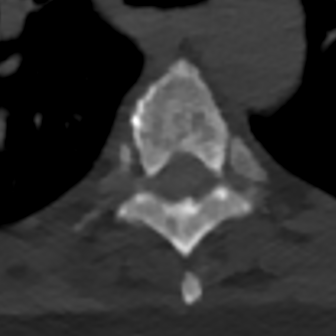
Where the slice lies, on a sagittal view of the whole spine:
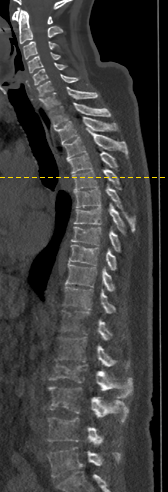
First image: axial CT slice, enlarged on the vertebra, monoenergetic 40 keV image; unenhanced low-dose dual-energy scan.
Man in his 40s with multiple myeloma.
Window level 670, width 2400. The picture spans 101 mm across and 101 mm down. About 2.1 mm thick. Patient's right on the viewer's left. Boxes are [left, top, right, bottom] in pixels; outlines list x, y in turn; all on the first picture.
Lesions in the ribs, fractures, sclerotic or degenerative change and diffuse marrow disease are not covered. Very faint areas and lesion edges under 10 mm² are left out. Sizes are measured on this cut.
The slice cuts parts of T4 and T5.
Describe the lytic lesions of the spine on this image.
Focal lytic lesion, 1.0 x 0.5 cm, at [192, 113, 214, 141].
Total: one focal lytic lesion.